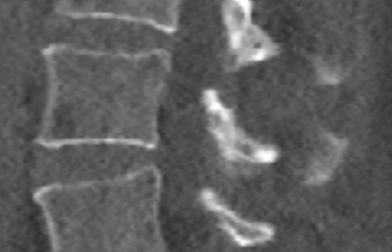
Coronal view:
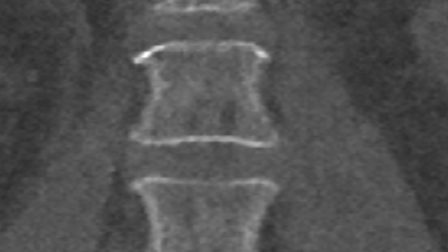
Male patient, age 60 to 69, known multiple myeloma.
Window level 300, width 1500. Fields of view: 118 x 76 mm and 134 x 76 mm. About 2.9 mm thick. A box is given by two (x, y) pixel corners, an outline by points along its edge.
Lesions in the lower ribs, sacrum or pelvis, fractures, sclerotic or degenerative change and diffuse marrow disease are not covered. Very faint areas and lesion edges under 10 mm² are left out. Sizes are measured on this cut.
Sagittal and coronal CT close-ups of one vertebra, conventional reconstruction; low-dose technique without contrast.
Region: lumbar spine.
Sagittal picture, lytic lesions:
Lytic lesion, 11 mm, at (53, 105)-(74, 138).
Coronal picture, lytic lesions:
- Lytic lesion, 10 mm, at (219, 101)-(235, 134).
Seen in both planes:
The lesion at (53, 105)-(74, 138) (sagittal) is the one at (219, 101)-(235, 134) (coronal): 6 mm front to back, 5 mm side to side, 10 mm tall.